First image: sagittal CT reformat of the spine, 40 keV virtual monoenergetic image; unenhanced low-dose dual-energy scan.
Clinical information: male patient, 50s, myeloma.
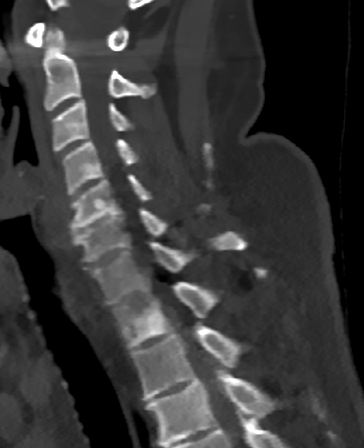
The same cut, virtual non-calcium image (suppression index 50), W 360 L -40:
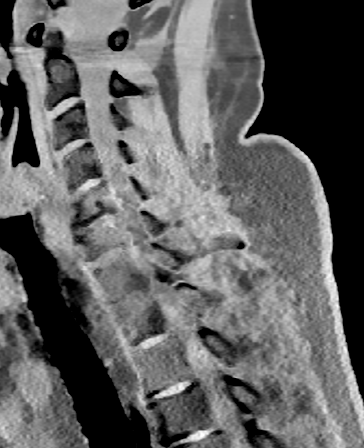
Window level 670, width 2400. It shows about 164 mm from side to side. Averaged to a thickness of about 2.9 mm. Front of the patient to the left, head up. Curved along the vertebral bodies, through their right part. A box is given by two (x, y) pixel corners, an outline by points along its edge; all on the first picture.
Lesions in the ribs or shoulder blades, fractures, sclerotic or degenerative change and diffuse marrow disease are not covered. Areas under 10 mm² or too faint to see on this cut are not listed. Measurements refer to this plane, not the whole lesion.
Vertebrae in view: C1 to T4.
Vertebrae:
C1: (27, 23)-(128, 51); C2: (44, 34)-(156, 108); C3: (53, 99)-(128, 150); C4: (63, 139)-(136, 192); C5: (70, 175)-(148, 231); C6: (72, 205)-(210, 261); C7: (90, 232)-(245, 304); T1: (113, 269)-(266, 347); T2: (131, 326)-(243, 398); T3: (146, 371)-(322, 445); T4: (175, 418)-(285, 447)
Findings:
- 11 mm lytic lesion, at (126, 294)-(147, 313).